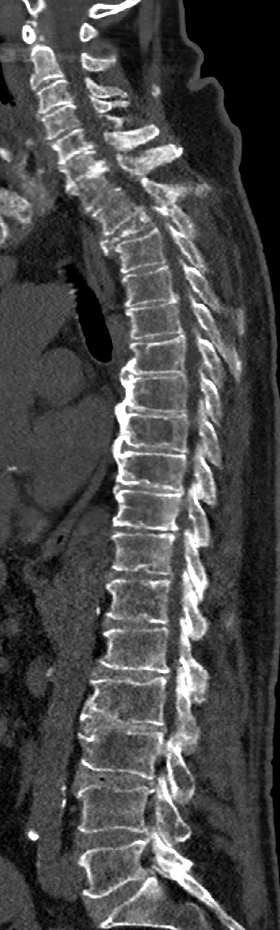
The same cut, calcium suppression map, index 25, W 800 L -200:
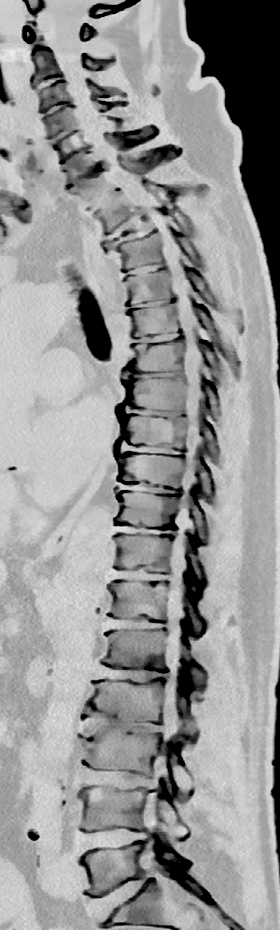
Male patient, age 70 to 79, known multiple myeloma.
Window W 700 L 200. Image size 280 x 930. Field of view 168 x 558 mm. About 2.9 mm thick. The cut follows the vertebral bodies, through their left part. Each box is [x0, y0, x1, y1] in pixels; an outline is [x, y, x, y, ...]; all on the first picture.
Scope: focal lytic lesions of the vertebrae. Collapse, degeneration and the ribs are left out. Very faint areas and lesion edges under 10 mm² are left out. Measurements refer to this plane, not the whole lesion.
Top picture: sagittal CT reformat of the spine, conventional image; unenhanced low-dose dual-energy scan.
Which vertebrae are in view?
The image shows C1 to L5.
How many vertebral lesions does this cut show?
Four focal lytic lesions.
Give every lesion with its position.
- Focal lytic lesion, 7 x 4 mm, at [71, 136, 77, 146].
- Focal lytic lesion, 6 x 4 mm, at [142, 285, 148, 292].
- Focal lytic lesion, 13 x 9 mm, seen as 3 separate areas, of which the first was measured, [156, 422, 172, 441], [139, 425, 145, 431] and [136, 434, 143, 438]; about 30 HU inside.
- Focal lytic lesion, 15 x 8 mm, at [174, 767, 192, 788]; about 50 HU inside.